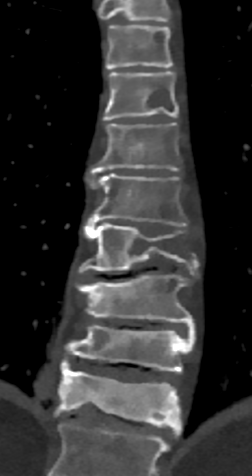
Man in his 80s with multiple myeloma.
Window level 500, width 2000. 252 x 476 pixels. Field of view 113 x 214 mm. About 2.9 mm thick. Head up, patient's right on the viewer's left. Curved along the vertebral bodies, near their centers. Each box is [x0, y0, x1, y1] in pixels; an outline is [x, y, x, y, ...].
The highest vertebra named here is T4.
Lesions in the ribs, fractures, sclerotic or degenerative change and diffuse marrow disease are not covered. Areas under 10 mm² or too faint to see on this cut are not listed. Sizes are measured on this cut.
Coronal reconstruction of a spine CT, monoenergetic 40 keV image; low-dose, no contrast.
The image shows T4 to L1.
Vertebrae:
T4: [99, 0, 169, 21]; T5: [105, 25, 172, 68]; T6: [104, 72, 178, 119]; T7: [92, 123, 181, 171]; T8: [87, 174, 187, 227]; T9: [79, 225, 197, 271]; T10: [79, 275, 193, 339]; T11: [68, 326, 191, 370]; T12: [59, 361, 180, 433]; L1: [49, 425, 167, 475]
Recorded lesions:
Lytic lesion, partly shown, at [103, 0, 119, 12]. 1.0 x 0.6 cm lytic lesion, at [153, 31, 165, 52]. 1.3 x 1.1 cm lytic lesion, outline [158, 86, 164, 86, 169, 92, 169, 99, 173, 107, 171, 111, 162, 106, 146, 106, 149, 95, 155, 91]. 1.5 x 0.6 cm lytic lesion, outline [170, 130, 174, 131, 172, 147, 179, 162, 171, 162, 170, 159, 166, 157, 165, 149, 167, 147, 162, 136]. Lytic lesion, 1.7 x 0.5 cm, at [99, 181, 118, 214]. 0.8 x 0.8 cm lytic lesion, at [159, 203, 176, 219]. Lytic lesion, 2.8 x 1.2 cm, outline [176, 235, 182, 235, 180, 244, 182, 248, 191, 255, 188, 260, 182, 258, 178, 254, 170, 253, 157, 246, 149, 246, 138, 255, 132, 256, 129, 254, 129, 249, 133, 241, 137, 238, 147, 242, 155, 242, 172, 238]. 0.7 x 0.4 cm lytic lesion, at [166, 279, 176, 292]. 1.0 x 0.8 cm lytic lesion, at [92, 330, 109, 350].
In all, nine lytic lesions on this image.